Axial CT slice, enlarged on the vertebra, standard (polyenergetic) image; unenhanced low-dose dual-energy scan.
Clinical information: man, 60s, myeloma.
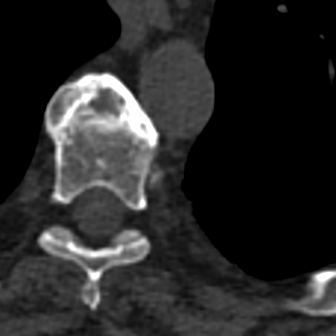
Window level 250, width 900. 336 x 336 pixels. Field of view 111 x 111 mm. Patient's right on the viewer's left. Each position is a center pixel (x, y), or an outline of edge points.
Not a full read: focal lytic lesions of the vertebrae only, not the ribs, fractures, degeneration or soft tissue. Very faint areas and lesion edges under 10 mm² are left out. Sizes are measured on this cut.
The slice lies in the thoracic spine.
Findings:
No focal lytic lesion is marked on this image.